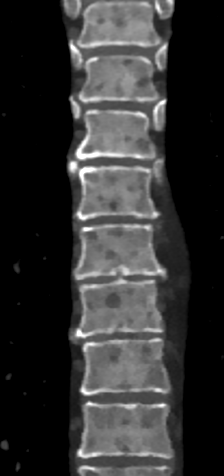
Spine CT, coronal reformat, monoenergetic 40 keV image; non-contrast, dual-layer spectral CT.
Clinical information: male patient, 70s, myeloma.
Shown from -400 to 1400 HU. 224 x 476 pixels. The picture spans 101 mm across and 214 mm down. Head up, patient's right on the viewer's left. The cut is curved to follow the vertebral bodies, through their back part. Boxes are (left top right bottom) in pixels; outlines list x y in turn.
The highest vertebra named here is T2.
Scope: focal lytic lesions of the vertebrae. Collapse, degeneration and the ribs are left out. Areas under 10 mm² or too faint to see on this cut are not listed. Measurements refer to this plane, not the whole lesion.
Levels shown: T2 to T10.
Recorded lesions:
[{"label": "lytic lesion", "size": "6 by 4 mm", "location": "(138 77 150 85)"},
{"label": "lytic lesion", "size": "6 by 3 mm", "location": "(84 232 96 239)"},
{"label": "lytic lesion", "size": "7 by 6 mm", "location": "(105 294 120 307)"}]